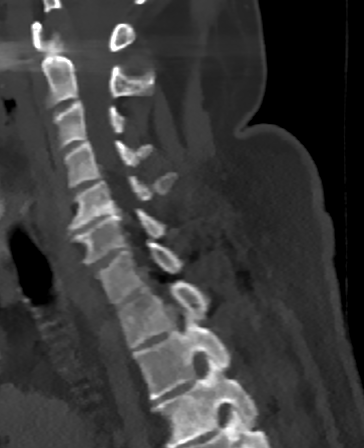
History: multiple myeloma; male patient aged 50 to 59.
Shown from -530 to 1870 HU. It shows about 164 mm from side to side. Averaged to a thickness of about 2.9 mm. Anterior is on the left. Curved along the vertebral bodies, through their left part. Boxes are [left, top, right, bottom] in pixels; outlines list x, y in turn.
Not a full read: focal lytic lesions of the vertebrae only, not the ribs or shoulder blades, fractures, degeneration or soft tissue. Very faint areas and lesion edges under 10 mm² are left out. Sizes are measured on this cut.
Sagittal CT reformat of the spine, 40 keV virtual monoenergetic image; unenhanced low-dose dual-energy scan.
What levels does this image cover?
Vertebrae in view: C1 to T4.
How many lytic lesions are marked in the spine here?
One focal lytic lesion.
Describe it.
- 10 mm focal lytic lesion, at [128, 294, 147, 307].